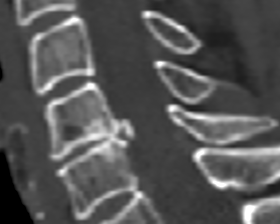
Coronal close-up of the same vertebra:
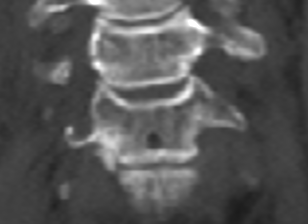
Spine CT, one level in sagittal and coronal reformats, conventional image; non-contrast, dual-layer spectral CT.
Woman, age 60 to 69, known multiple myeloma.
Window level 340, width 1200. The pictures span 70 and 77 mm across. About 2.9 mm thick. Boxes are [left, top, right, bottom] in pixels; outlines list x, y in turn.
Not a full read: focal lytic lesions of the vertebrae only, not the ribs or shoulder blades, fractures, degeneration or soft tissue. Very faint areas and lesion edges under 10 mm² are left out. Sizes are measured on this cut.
Cervical and thoracic spine.
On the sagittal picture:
- Focal lytic lesion, 5 x 4 mm, at [64, 122, 82, 140].
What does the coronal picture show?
- Focal lytic lesion, 5 x 4 mm, at [147, 130, 163, 148].
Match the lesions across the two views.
The lesion at [64, 122, 82, 140] (sagittal) is the one at [147, 130, 163, 148] (coronal): 5 mm front to back, 4 mm side to side, 5 mm tall.